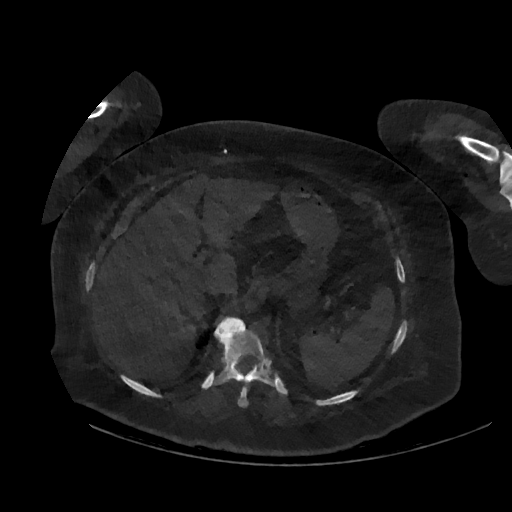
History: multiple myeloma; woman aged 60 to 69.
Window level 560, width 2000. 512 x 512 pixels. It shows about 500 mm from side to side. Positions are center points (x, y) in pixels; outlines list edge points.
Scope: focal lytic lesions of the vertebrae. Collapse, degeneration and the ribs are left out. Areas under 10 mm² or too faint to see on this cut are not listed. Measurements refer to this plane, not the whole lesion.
Transverse CT image of the body, 40 keV virtual monoenergetic image; low-dose technique without contrast.
Region: thoracic spine.
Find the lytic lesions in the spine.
Focal lytic lesion, 17 by 12 mm, at center (251, 358).
Total: one focal lytic lesion.